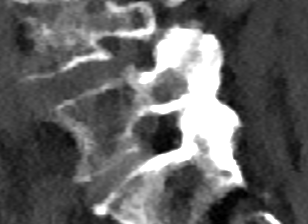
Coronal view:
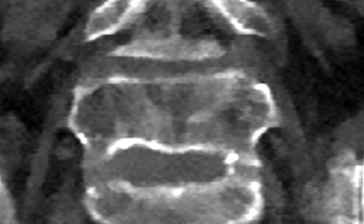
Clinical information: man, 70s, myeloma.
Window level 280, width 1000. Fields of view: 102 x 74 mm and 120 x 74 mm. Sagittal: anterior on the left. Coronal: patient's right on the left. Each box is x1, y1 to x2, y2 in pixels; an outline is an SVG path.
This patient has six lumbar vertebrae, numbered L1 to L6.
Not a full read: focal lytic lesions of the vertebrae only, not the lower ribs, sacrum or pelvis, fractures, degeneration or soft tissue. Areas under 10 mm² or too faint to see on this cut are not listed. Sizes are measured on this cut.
Spine CT, one level in sagittal and coronal reformats, monoenergetic 40 keV image; low-dose technique without contrast.
Region: lumbar spine.
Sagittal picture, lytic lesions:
Partly shown osteolytic lesion, at x1=85 y1=0 x2=104 y2=13.
6 mm osteolytic lesion, at x1=132 y1=11 x2=143 y2=27.
14 mm osteolytic lesion, at x1=96 y1=85 x2=135 y2=107.
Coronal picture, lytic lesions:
- 7 mm osteolytic lesion, at x1=169 y1=96 x2=186 y2=115.
- 10 mm osteolytic lesion, at x1=223 y1=101 x2=241 y2=129.